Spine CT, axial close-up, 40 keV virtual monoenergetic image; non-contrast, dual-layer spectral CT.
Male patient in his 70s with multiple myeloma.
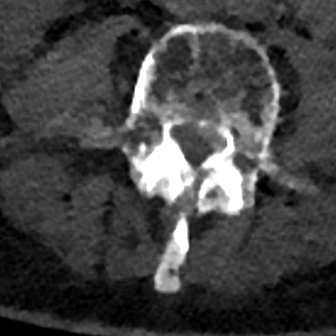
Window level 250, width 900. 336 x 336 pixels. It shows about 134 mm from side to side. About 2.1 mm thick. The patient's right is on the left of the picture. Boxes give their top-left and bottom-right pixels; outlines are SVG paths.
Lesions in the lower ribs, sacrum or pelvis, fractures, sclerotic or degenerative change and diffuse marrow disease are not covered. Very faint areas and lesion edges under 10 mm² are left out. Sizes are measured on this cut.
The slice lies in the lumbar spine.
Levels in the slice: L3 and L4.
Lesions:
- 0.8 x 0.6 cm lytic lesion, in 2 parts (size of the first), x1=145 y1=115 x2=161 y2=131 and x1=130 y1=127 x2=149 y2=142.
- 2.8 x 1.5 cm lytic lesion, outline M172 37L187 39L192 63L183 72L188 80L185 86L175 89L171 87L166 98L158 102L150 94L152 82L156 78L157 53L167 49V42Z.
- 1.7 x 1.0 cm lytic lesion, at x1=242 y1=83 x2=268 y2=125.
- 0.7 x 0.5 cm lytic lesion, at x1=243 y1=49 x2=258 y2=63.